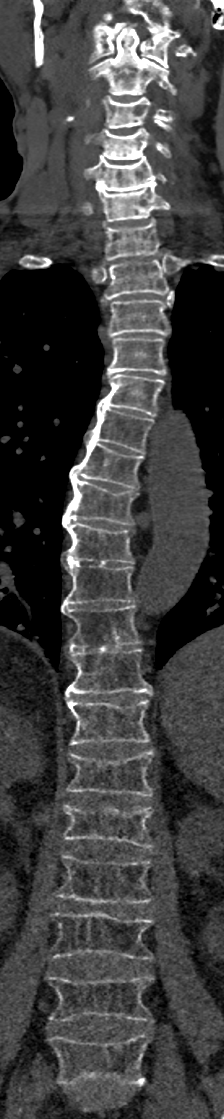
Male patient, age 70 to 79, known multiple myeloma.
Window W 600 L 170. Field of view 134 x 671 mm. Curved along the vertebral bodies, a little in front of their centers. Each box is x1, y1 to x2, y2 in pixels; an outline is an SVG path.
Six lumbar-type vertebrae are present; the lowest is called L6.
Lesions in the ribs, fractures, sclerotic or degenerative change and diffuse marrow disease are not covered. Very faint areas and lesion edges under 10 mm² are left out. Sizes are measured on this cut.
Spine CT, coronal reformat, conventional reconstruction; unenhanced low-dose dual-energy scan.
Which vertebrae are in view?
Vertebrae in view: C1 to L6.
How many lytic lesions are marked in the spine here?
28 focal lytic lesions.
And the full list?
- Focal lytic lesion, 6 x 5 mm, at x1=129 y1=68 x2=137 y2=76.
- Focal lytic lesion, 7 x 4 mm, at x1=107 y1=104 x2=116 y2=112.
- Focal lytic lesion, 9 x 6 mm, at x1=133 y1=105 x2=145 y2=115.
- Focal lytic lesion, 5 x 3 mm, at x1=101 y1=164 x2=105 y2=172.
- Focal lytic lesion, 7 x 4 mm, at x1=135 y1=169 x2=145 y2=176.
- Focal lytic lesion, 5 x 4 mm, at x1=139 y1=200 x2=147 y2=206.
- Focal lytic lesion, 6 x 4 mm, at x1=110 y1=245 x2=116 y2=254.
- Focal lytic lesion, 6 x 5 mm, at x1=112 y1=233 x2=119 y2=241.
- Focal lytic lesion, 7 x 4 mm, at x1=143 y1=228 x2=151 y2=237.
- Focal lytic lesion, 4 x 3 mm, at x1=143 y1=266 x2=148 y2=272.
- Focal lytic lesion, 5 x 4 mm, at x1=156 y1=281 x2=163 y2=287.
- Focal lytic lesion, 10 x 6 mm, at x1=148 y1=342 x2=158 y2=355.
- Focal lytic lesion, 10 x 8 mm, at x1=144 y1=383 x2=158 y2=398.
- Focal lytic lesion, 12 x 8 mm, at x1=89 y1=447 x2=103 y2=465.
- Focal lytic lesion, 8 x 5 mm, at x1=98 y1=499 x2=109 y2=507.
- Focal lytic lesion, 14 x 8 mm, seen as 4 separate areas, of which the first was measured, x1=80 y1=543 x2=102 y2=557, x1=111 y1=536 x2=123 y2=551, x1=89 y1=536 x2=97 y2=542 and x1=107 y1=536 x2=112 y2=544.
- Focal lytic lesion, 26 x 19 mm, seen as 2 separate areas, of which the first was measured, outline M81 612H104L105 618L108 619L111 629L109 634L105 633L102 636L103 640L101 642L87 643L84 640V635L81 632V621L73 614Z and x1=77 y1=568 x2=106 y2=598.
- Focal lytic lesion, 14 x 8 mm, at x1=114 y1=611 x2=130 y2=629.
- Focal lytic lesion, 12 x 7 mm, seen as 2 separate areas, of which the first was measured, x1=83 y1=655 x2=96 y2=671 and x1=102 y1=657 x2=109 y2=663.
- Focal lytic lesion, 13 x 10 mm, at x1=116 y1=667 x2=132 y2=686.
- Focal lytic lesion, 10 x 7 mm, at x1=114 y1=711 x2=126 y2=725.
- Focal lytic lesion, 19 x 8 mm, at x1=78 y1=773 x2=109 y2=787.
- Focal lytic lesion, 7 x 3 mm, at x1=128 y1=761 x2=138 y2=766.
- Focal lytic lesion, 11 x 9 mm, at x1=125 y1=867 x2=141 y2=881.
- Focal lytic lesion, 24 x 15 mm, seen as 4 separate areas, of which the first was measured, outline M104 919L110 920L115 925H125L127 927H133L135 932V936L133 939L134 942L128 949L122 950L119 946H117L115 940L112 937L110 931L111 929L108 928L104 922H102Z, outline M64 918H68L74 922L75 930L73 932V942L75 948H73L71 946V943L69 942L67 944L65 952L56 953L55 951L60 942L68 940V937L63 933L62 930Z, x1=91 y1=918 x2=101 y2=948 and x1=80 y1=919 x2=85 y2=932.
- Focal lytic lesion, 15 x 9 mm, seen as 3 separate areas, of which the first was measured, x1=65 y1=984 x2=80 y2=1006, x1=96 y1=986 x2=106 y2=996 and x1=85 y1=988 x2=91 y2=1004.
- Focal lytic lesion, 10 x 6 mm, at x1=109 y1=983 x2=119 y2=999.
- Focal lytic lesion, 12 x 4 mm, at x1=106 y1=1067 x2=124 y2=1073.